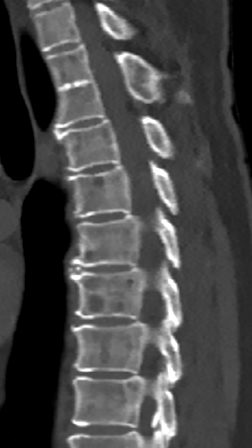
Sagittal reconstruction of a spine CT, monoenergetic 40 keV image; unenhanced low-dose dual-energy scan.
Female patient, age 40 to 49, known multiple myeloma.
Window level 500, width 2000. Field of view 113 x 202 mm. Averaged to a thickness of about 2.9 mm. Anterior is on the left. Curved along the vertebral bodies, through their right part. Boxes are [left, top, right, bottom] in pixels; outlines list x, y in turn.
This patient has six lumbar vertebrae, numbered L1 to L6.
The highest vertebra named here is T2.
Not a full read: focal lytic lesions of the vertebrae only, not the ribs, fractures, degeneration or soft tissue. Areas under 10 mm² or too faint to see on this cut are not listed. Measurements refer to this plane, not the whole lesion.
Levels shown: T2 to T11.
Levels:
T2: [34, 2, 129, 50]; T3: [47, 45, 160, 88]; T4: [56, 80, 160, 127]; T5: [56, 116, 172, 171]; T6: [69, 166, 176, 217]; T7: [73, 210, 179, 266]; T8: [71, 268, 182, 326]; T9: [73, 321, 180, 383]; T10: [73, 375, 176, 438]; T11: [69, 421, 165, 447]
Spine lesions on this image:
5 by 4 mm lytic lesion, at [93, 177, 102, 186]. 4 by 2 mm lytic lesion, at [86, 250, 91, 258]. 8 by 6 mm lytic lesion, at [90, 296, 102, 312]. Lytic lesion, 5 by 4 mm, at [113, 301, 123, 310]. Lytic lesion, 9 by 5 mm, at [99, 344, 109, 362].
Summary: five lytic lesions.